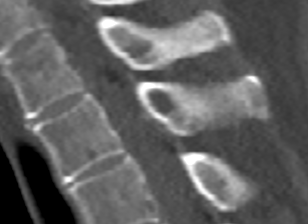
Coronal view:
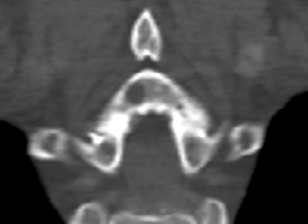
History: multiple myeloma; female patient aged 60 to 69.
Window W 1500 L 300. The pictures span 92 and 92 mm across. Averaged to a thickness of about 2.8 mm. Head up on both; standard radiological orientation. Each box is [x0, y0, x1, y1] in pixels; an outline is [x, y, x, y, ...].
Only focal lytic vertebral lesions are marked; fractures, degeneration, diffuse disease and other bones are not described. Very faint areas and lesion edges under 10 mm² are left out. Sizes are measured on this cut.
Sagittal and coronal CT close-ups of one vertebra, conventional reconstruction; low-dose technique without contrast.
The pictures show the cervical and thoracic spine.
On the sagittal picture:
7 by 4 mm osteolytic lesion, at [152, 92, 170, 111].
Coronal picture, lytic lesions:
- 6 by 5 mm osteolytic lesion, at [128, 85, 143, 102].
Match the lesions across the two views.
Sagittal [152, 92, 170, 111] matches coronal [128, 85, 143, 102]; AP 6 mm, transverse 5 mm, craniocaudal 6 mm.